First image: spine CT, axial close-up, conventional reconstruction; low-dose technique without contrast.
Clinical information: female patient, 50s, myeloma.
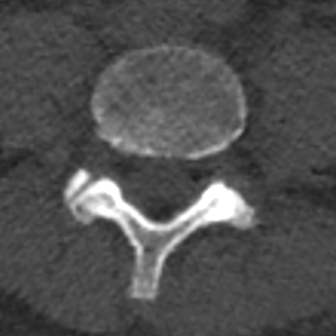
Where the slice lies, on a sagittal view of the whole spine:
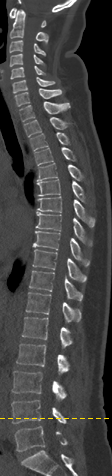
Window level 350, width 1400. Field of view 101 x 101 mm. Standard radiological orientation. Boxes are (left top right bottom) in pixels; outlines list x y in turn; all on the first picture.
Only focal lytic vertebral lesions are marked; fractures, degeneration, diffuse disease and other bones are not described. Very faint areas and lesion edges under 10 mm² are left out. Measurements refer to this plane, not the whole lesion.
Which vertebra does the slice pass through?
The slice cuts parts of L4 and L5.
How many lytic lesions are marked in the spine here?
No focal lytic lesion is marked on this image.